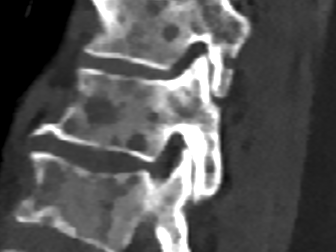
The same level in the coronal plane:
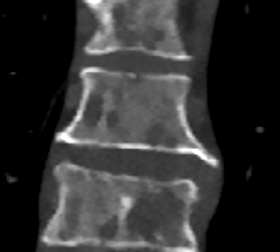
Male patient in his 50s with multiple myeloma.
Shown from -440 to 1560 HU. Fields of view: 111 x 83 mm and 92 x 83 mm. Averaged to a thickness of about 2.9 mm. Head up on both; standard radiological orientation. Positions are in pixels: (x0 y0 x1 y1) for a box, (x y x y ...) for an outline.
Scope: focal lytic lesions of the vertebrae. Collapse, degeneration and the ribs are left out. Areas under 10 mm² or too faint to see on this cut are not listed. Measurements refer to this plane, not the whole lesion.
Sagittal and coronal CT close-ups of one vertebra, virtual monoenergetic reconstruction at 40 keV; low-dose technique without contrast.
The pictures show the thoracic spine.
The pictures are centered on T11. Also in view: T10 and T12.
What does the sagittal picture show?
Partly visible osteolytic lesion, at (146 0 160 15). Osteolytic lesion, 6 x 5 mm, at (164 25 178 41). Osteolytic lesion, 6 x 5 mm, at (64 118 79 133). 14 x 10 mm osteolytic lesion, at (82 90 116 128). Osteolytic lesion, 7 x 6 mm, at (126 133 145 150). Osteolytic lesion, 15 x 8 mm, outline (50 162 57 163 65 179 60 183 53 183 47 192 40 195 47 203 40 205 32 191 43 182 48 173 46 165). Osteolytic lesion, 24 x 12 mm, outline (130 175 136 175 137 180 124 195 118 196 113 201 113 207 110 210 112 221 106 234 107 240 103 241 97 232 101 225 99 218 103 211 99 202 109 191 97 184 108 177 113 177 119 184 123 184).
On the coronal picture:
14 x 6 mm osteolytic lesion, seen as 2 separate areas, of which the first was measured, (115 5 135 46) and (139 29 165 48). 15 x 6 mm osteolytic lesion, at (83 83 105 126). Osteolytic lesion, 10 x 7 mm, seen as 2 separate areas, of which the first was measured, (146 126 176 146) and (106 111 120 131). Osteolytic lesion, 16 x 6 mm, outline (75 193 78 193 82 200 77 209 78 224 70 235 62 239 59 237 59 232 68 228 65 217 67 211 72 209 68 201 74 197). Osteolytic lesion, 9 x 7 mm, at (95 215 117 239). 21 x 18 mm osteolytic lesion, outline (168 183 168 190 175 199 182 202 179 211 179 234 182 242 175 246 170 246 160 233 155 232 146 240 140 235 132 235 127 228 127 216 141 193 160 194).
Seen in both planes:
The lesion at (82 90 116 128) (sagittal) is the one at (83 83 105 126) (coronal): 11 mm front to back, 7 mm side to side, 14 mm tall.
Sagittal (97 175 137 241) matches coronal (95 215 117 239); AP 13 mm, transverse 7 mm, craniocaudal 22 mm.